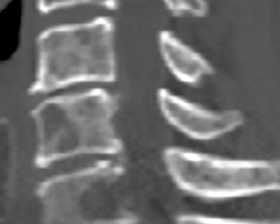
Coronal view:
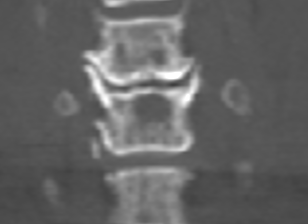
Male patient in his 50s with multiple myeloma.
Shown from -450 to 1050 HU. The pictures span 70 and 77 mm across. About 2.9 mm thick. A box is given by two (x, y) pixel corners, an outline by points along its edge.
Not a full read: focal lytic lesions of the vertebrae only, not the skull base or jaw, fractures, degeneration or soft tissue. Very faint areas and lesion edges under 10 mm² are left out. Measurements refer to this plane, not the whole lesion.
Two enlarged CT reformats of a vertebra, sagittal then coronal, conventional reconstruction; unenhanced low-dose dual-energy scan.
Region: cervical spine.
Centered on C5. Also in view: C3, C4, C6 and C7.
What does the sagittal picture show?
- 13 x 7 mm lytic lesion, outline (50, 103) (61, 110) (67, 123) (77, 132) (78, 143) (74, 147) (60, 149) (60, 140) (67, 134) (65, 127) (50, 135) (44, 132) (41, 111); mean about 80 HU.
- 12 x 10 mm lytic lesion, at (79, 178)-(121, 219); mean about 20 HU.
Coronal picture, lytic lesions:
- 10 x 7 mm lytic lesion, at (132, 94)-(170, 124); mean about 70 HU.
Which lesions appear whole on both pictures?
The lesion at (41, 103)-(78, 150) (sagittal) is the one at (132, 94)-(170, 124) (coronal): 9 mm front to back, 10 mm side to side, 12 mm tall.